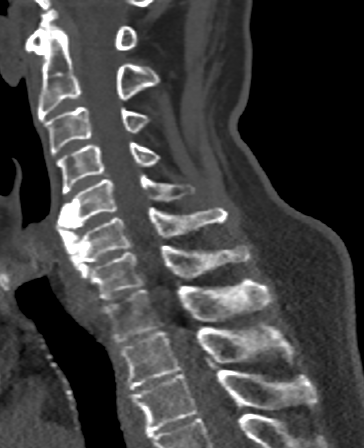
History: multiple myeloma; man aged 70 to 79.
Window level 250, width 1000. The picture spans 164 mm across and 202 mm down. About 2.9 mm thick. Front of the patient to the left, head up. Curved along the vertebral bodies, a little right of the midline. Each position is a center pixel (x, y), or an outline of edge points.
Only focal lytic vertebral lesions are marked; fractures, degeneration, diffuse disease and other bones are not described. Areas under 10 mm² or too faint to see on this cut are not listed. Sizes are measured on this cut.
Sagittal CT reformat of the spine, conventional image; unenhanced low-dose dual-energy scan.
The image shows C1 to T4.
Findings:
11 by 8 mm focal lytic lesion, seen as 2 separate areas, of which the first was measured, center (59, 63) and center (52, 80). Focal lytic lesion, 8 by 4 mm, at center (71, 165). 11 by 5 mm focal lytic lesion, at center (128, 274). 8 by 6 mm focal lytic lesion, at center (125, 308). 8 by 6 mm focal lytic lesion, at center (158, 410). Partly visible focal lytic lesion, at center (199, 438).
In all, six focal lytic lesions on this image.